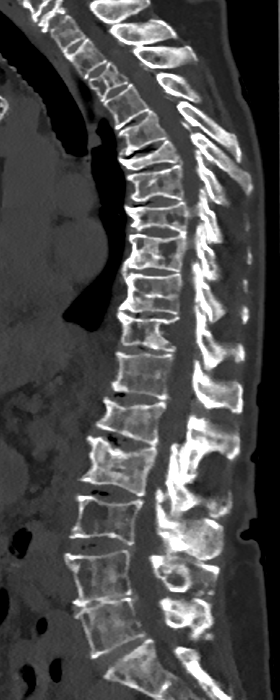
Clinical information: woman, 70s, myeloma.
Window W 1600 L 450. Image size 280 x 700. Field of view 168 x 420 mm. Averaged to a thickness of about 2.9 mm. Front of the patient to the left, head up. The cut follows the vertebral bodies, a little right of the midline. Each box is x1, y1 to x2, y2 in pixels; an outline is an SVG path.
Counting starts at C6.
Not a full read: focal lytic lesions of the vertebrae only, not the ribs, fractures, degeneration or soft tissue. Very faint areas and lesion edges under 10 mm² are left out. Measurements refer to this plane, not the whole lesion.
Spine CT, sagittal reformat, 40 keV virtual monoenergetic image; low-dose, no contrast.
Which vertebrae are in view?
The image shows C6 to L5.
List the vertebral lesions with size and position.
Focal osteolytic lesion, partly visible, at x1=30 y1=0 x2=42 y2=10.
Focal osteolytic lesion, 6 mm, at x1=58 y1=35 x2=65 y2=44.
Focal osteolytic lesion, 7 mm, at x1=82 y1=58 x2=91 y2=67.
Focal osteolytic lesion, 10 mm, at x1=92 y1=81 x2=105 y2=94.
Focal osteolytic lesion, 15 mm, at x1=108 y1=97 x2=130 y2=121.
Focal osteolytic lesion, 6 mm, at x1=137 y1=128 x2=144 y2=138.
Focal osteolytic lesion, 5 mm, at x1=157 y1=178 x2=162 y2=186.
Focal osteolytic lesion, 11 mm, at x1=167 y1=213 x2=184 y2=223.
Focal osteolytic lesion, 7 mm, at x1=136 y1=238 x2=143 y2=248.
Focal osteolytic lesion, 16 mm, at x1=158 y1=241 x2=175 y2=265.
Focal osteolytic lesion, 12 mm, seen as 2 separate areas, of which the first was measured, x1=134 y1=280 x2=151 y2=295 and x1=154 y1=286 x2=169 y2=308.
Focal osteolytic lesion, 15 mm, at x1=130 y1=323 x2=152 y2=341.
Focal osteolytic lesion, 7 mm, at x1=147 y1=363 x2=156 y2=373.
Focal osteolytic lesion, 9 mm, at x1=111 y1=416 x2=123 y2=427.
Focal osteolytic lesion, 20 mm, seen as 2 separate areas, of which the first was measured, x1=80 y1=501 x2=107 y2=533 and x1=121 y1=505 x2=135 y2=538.
Focal osteolytic lesion, 23 mm, seen as 4 separate areas, of which the first was measured, x1=76 y1=559 x2=91 y2=596, x1=116 y1=562 x2=125 y2=573, x1=96 y1=571 x2=106 y2=581 and x1=119 y1=579 x2=126 y2=590.
Focal osteolytic lesion, 10 mm, at x1=168 y1=574 x2=184 y2=585.
Focal osteolytic lesion, 14 mm, seen as 2 separate areas, of which the first was measured, x1=92 y1=628 x2=103 y2=650 and x1=84 y1=614 x2=89 y2=623.
Focal osteolytic lesion, 10 mm, at x1=123 y1=602 x2=131 y2=618.